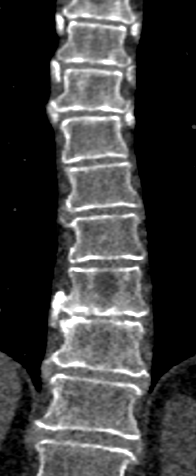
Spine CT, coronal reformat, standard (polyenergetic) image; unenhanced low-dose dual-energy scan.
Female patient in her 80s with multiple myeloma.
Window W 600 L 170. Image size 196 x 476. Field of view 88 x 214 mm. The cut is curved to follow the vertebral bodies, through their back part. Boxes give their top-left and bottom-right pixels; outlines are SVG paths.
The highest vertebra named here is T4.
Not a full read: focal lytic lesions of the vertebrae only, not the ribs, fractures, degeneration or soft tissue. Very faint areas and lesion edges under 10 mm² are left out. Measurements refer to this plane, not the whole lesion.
The image shows T4 to L1.
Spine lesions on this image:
Focal lytic lesion, partly shown, at x1=91 y1=0 x2=104 y2=4. 12 mm focal lytic lesion, in 2 parts (size of the first), x1=94 y1=272 x2=118 y2=296 and x1=124 y1=280 x2=136 y2=294.
Total: two focal lytic lesions.